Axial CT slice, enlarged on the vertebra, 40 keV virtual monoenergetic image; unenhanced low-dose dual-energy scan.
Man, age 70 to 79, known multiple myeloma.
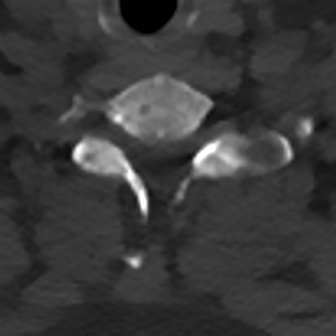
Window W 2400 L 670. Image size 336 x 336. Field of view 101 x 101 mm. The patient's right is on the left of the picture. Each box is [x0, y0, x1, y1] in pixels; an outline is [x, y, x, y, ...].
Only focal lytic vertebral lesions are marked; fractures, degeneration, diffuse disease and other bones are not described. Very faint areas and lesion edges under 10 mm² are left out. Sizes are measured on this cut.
Cervical and thoracic spine.
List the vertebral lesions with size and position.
No lytic lesion was outlined on this cut.